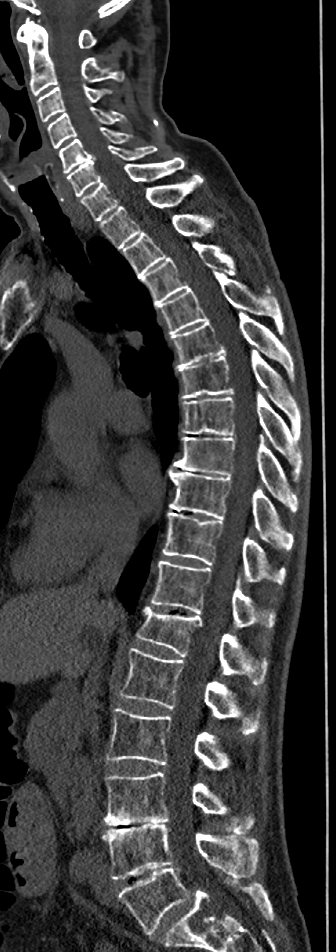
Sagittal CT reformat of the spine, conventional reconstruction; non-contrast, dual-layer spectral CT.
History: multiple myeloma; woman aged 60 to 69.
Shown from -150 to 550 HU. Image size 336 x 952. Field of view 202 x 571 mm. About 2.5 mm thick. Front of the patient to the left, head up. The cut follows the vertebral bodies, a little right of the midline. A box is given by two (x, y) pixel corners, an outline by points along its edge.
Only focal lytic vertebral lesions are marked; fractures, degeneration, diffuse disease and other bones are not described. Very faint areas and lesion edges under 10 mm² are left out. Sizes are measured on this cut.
Levels shown: C1 to L5.
Vertebrae:
C1: (17, 19)-(96, 47)
C2: (27, 22)-(124, 95)
C3: (38, 85)-(110, 121)
C4: (47, 107)-(125, 147)
C5: (59, 127)-(130, 171)
C6: (67, 146)-(156, 196)
C7: (80, 158)-(183, 221)
T1: (100, 175)-(202, 248)
T2: (123, 215)-(211, 278)
T3: (141, 242)-(234, 304)
T4: (159, 269)-(283, 334)
T5: (172, 313)-(293, 375)
T6: (180, 350)-(299, 440)
T7: (184, 393)-(300, 475)
T8: (174, 437)-(297, 511)
T9: (169, 472)-(293, 549)
T10: (163, 513)-(285, 583)
T11: (151, 561)-(273, 627)
T12: (137, 607)-(267, 684)
L1: (120, 649)-(259, 733)
L2: (107, 709)-(227, 769)
L3: (105, 772)-(253, 832)
L4: (103, 824)-(257, 878)
L5: (119, 869)-(187, 934)
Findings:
[{"label": "lytic lesion", "size": "0.7 x 0.5 cm", "location": "(35, 62)-(43, 71)"},
{"label": "lytic lesion", "size": "0.5 x 0.4 cm", "location": "(133, 247)-(139, 254)"},
{"label": "lytic lesion", "size": "0.8 x 0.3 cm", "location": "(144, 241)-(154, 250)"},
{"label": "lytic lesion", "size": "1.6 x 0.6 cm", "location": "(203, 251)-(226, 267)", "density": "mean about 30 HU"},
{"label": "lytic lesion", "size": "1.2 x 0.3 cm", "location": "(167, 306)-(176, 324)"},
{"label": "lytic lesion", "size": "1.0 x 0.5 cm", "location": "(189, 349)-(203, 357)"},
{"label": "lytic lesion", "size": "0.7 x 0.3 cm", "location": "(206, 327)-(211, 337)"},
{"label": "lytic lesion", "size": "1.3 x 0.8 cm", "location": "(197, 368)-(210, 388)", "density": "mean about -10 HU"},
{"label": "lytic lesion", "size": "0.7 x 0.3 cm", "location": "(189, 407)-(193, 418)"},
{"label": "lytic lesion", "size": "0.6 x 0.3 cm", "location": "(206, 421)-(214, 426)"},
{"label": "lytic lesion", "size": "1.3 x 0.7 cm", "location": "(174, 523)-(186, 544)", "density": "mean about 0 HU"},
{"label": "lytic lesion", "size": "1.4 x 0.8 cm", "location": "(125, 721)-(139, 743)", "density": "mean about 0 HU"},
{"label": "lytic lesion", "size": "0.8 x 0.5 cm", "location": "(112, 786)-(123, 794)"},
{"label": "lytic lesion", "size": "1.7 x 0.8 cm", "location": "(148, 785)-(160, 812)", "density": "mean about 20 HU"},
{"label": "lytic lesion", "size": "0.5 x 0.3 cm", "location": "(161, 880)-(168, 884)"}]